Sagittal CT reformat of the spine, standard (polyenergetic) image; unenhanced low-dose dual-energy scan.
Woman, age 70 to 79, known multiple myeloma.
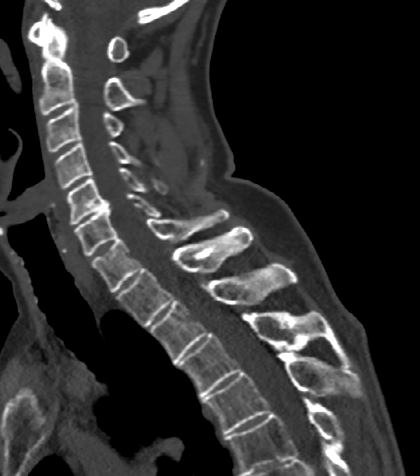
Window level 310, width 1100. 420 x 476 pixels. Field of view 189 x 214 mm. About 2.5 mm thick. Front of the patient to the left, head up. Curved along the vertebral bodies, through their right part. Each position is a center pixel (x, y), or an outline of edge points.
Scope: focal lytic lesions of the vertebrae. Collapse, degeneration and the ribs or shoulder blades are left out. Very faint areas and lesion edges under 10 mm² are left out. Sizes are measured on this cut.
The image shows C1 to T6.
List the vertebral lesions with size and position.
6 x 4 mm focal lytic lesion, at center (89, 239). 5 x 3 mm focal lytic lesion, at center (197, 362). Focal lytic lesion, 17 x 7 mm, at center (275, 331); mean about 30 HU. 12 x 5 mm focal lytic lesion, at center (260, 457). 14 x 5 mm focal lytic lesion, at center (275, 436); mean about -10 HU. Partly shown focal lytic lesion, at center (274, 472).
In all, six focal lytic lesions on this image.